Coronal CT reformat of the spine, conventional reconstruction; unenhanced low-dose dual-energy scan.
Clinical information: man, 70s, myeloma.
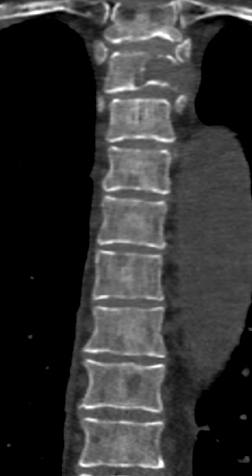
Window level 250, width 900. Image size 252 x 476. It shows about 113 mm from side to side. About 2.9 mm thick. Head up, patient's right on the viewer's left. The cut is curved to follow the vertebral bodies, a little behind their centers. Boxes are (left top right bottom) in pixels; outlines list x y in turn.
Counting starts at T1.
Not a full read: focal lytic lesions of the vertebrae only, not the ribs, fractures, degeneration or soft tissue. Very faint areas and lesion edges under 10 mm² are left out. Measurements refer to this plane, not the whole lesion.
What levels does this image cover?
Levels shown: T1 to T9.
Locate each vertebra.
T1: (104 1 181 43); T2: (104 52 175 92); T3: (106 99 175 142); T4: (102 147 170 193); T5: (98 197 166 247); T6: (93 251 162 299); T7: (85 307 166 357); T8: (80 360 164 411); T9: (78 418 162 468)
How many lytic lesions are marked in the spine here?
Five focal lytic lesions.
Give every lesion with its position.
Focal lytic lesion, 8 x 6 mm, at (119 6 136 19).
Focal lytic lesion, 6 x 4 mm, at (150 8 163 18).
Focal lytic lesion, 19 x 12 mm, outline (152 58 170 61 172 69 170 75 172 79 150 79 138 86 136 85 135 75 142 75 145 70 145 64); about 80 HU inside.
Focal lytic lesion, 7 x 2 mm, at (152 218 157 232).
Focal lytic lesion, 10 x 6 mm, at (126 374 140 393); about 60 HU inside.